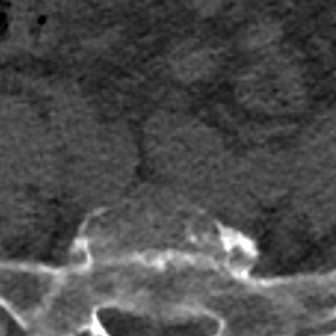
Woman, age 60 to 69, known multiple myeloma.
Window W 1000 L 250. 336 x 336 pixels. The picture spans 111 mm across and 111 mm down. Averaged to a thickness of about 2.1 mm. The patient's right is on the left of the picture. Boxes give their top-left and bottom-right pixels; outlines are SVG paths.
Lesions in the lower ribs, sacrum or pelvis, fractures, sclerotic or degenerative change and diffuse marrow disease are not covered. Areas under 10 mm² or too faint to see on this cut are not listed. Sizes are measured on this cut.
Transverse CT image centered on the spine, conventional image; low-dose, no contrast.
The slice lies in the lumbar spine.
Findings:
No focal lytic lesion is marked on this image.